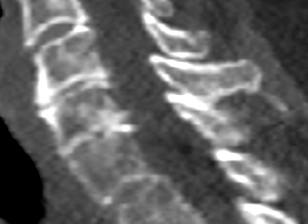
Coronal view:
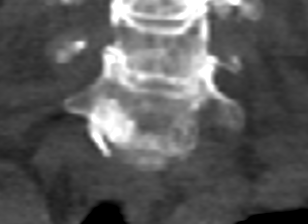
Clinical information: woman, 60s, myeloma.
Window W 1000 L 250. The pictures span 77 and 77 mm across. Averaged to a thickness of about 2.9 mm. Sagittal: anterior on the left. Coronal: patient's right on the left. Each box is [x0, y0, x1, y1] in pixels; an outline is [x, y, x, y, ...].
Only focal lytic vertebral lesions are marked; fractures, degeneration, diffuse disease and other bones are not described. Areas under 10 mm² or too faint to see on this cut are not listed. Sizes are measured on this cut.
Two enlarged CT reformats of a vertebra, sagittal then coronal, conventional image; non-contrast, dual-layer spectral CT.
Region: cervical and thoracic spine.
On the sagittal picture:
- 6 mm lytic lesion, outline [64, 115, 74, 115, 80, 125, 72, 135, 67, 135, 62, 127].
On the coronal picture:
- 10 mm lytic lesion, outline [135, 109, 167, 114, 171, 122, 164, 132, 141, 132, 137, 127].
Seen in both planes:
Sagittal [62, 115, 80, 135] matches coronal [134, 109, 171, 132]; AP 5 mm, transverse 9 mm, craniocaudal 6 mm.